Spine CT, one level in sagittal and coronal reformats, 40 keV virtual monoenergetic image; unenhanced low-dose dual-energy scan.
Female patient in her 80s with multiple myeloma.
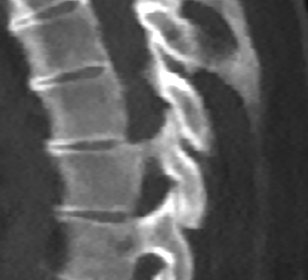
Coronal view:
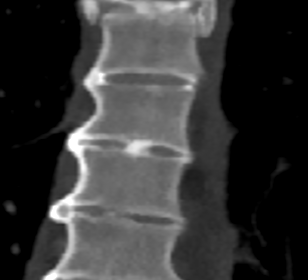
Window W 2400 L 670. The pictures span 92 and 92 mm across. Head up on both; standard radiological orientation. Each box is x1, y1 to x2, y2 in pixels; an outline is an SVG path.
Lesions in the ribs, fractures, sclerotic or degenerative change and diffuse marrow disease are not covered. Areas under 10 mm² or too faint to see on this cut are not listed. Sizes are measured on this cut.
The pictures show the thoracic spine.
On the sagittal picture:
No lytic lesion is recorded on this cut.
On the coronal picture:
No lytic lesion was outlined on this cut.